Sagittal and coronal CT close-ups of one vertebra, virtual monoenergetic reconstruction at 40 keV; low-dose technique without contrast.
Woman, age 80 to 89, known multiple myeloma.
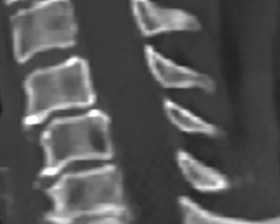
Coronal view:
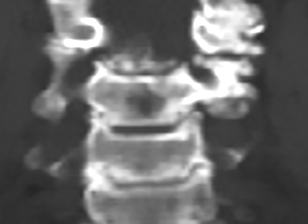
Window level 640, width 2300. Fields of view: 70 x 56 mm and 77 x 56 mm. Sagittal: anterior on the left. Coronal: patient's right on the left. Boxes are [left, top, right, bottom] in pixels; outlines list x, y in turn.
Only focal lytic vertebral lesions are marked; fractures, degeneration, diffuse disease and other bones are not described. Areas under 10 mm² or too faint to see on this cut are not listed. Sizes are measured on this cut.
Cervical spine.
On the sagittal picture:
- Focal osteolytic lesion, 6 x 4 mm, at [63, 74, 80, 94].
- Focal osteolytic lesion, 6 x 4 mm, at [89, 128, 103, 152].
- Focal osteolytic lesion, 6 x 4 mm, at [70, 182, 84, 204].
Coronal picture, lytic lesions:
- Focal osteolytic lesion, 9 x 6 mm, outline [146, 91, 161, 100, 145, 115, 125, 100, 134, 95, 143, 95].
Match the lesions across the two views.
Sagittal [89, 128, 103, 152] matches coronal [125, 91, 161, 115]; AP 4 mm, transverse 9 mm, craniocaudal 6 mm.